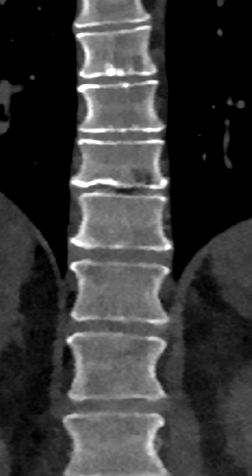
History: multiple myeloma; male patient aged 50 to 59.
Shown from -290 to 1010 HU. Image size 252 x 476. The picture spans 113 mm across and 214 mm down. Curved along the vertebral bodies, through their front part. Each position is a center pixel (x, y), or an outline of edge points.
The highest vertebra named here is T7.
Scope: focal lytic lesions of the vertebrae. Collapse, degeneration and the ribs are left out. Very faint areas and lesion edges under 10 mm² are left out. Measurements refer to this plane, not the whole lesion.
Coronal reconstruction of a spine CT, 40 keV virtual monoenergetic image; unenhanced low-dose dual-energy scan.
Vertebrae in view: T7 to L2.
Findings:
Focal lytic lesion, 7 x 4 mm, at center (120, 59). Focal lytic lesion, 7 x 4 mm, at center (137, 62). Focal lytic lesion, 11 x 6 mm, at center (142, 176).
Total: three focal lytic lesions. Largest: 11 x 6 mm.